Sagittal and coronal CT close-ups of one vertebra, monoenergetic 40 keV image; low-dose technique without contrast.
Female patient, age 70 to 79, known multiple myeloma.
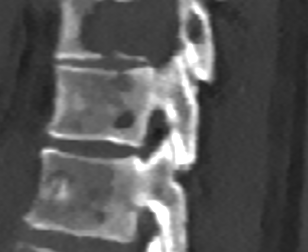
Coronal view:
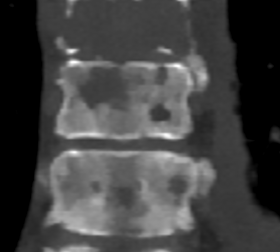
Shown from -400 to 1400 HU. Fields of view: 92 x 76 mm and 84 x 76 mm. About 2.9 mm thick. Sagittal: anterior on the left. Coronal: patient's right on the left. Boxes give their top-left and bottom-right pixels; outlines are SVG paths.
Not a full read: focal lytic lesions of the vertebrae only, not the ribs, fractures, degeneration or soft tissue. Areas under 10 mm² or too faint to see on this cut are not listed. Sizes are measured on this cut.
The pictures show the thoracic spine.
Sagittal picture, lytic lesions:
[{"label": "focal lytic lesion", "size": "partly shown", "location": "outline M100 0H175V27L142 36L133 43L131 53L119 51L106 57L84 48L79 39L82 17Z"},
{"label": "focal lytic lesion", "size": "5 by 4 mm", "location": "x1=189 y1=21 x2=201 y2=38"},
{"label": "focal lytic lesion", "size": "7 by 5 mm", "location": "x1=114 y1=110 x2=133 y2=127"},
{"label": "focal lytic lesion", "size": "4 by 3 mm", "location": "x1=88 y1=188 x2=99 y2=199"}]
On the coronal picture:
[{"label": "focal lytic lesion", "size": "partly shown", "location": "outline M78 0H175L182 13L180 29L189 38V47L186 53L177 55L169 48L153 46L145 31L123 26L104 28L99 31L96 43L78 46L70 41L74 33L70 18Z"},
{"label": "focal lytic lesion", "size": "16 by 12 mm", "location": "x1=77 y1=67 x2=127 y2=108"},
{"label": "focal lytic lesion", "size": "7 by 5 mm", "location": "x1=149 y1=103 x2=170 y2=120"},
{"label": "focal lytic lesion", "size": "5 by 2 mm", "location": "x1=158 y1=67 x2=166 y2=82"},
{"label": "focal lytic lesion", "size": "5 by 5 mm", "location": "x1=171 y1=179 x2=186 y2=195"}]
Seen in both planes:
Sagittal x1=114 y1=110 x2=133 y2=127 matches coronal x1=149 y1=103 x2=170 y2=120; AP 6 mm, transverse 6 mm, craniocaudal 5 mm.